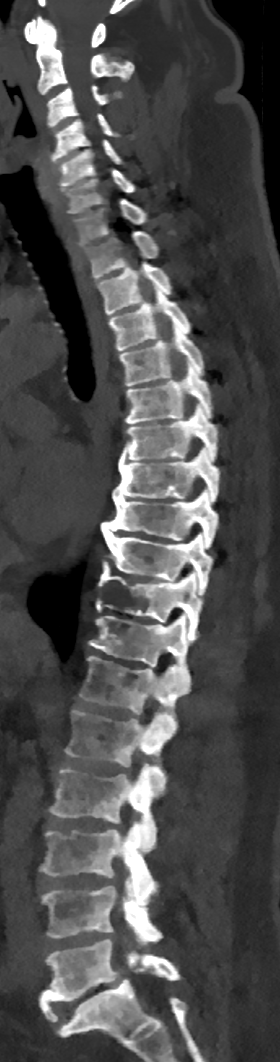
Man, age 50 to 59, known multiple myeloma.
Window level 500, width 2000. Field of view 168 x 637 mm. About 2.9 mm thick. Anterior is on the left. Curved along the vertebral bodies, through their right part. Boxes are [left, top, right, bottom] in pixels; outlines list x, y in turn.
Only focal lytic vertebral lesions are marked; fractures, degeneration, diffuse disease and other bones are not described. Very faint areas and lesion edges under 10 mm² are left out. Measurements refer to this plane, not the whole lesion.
Spine CT, sagittal reformat, monoenergetic 40 keV image; low-dose technique without contrast.
Levels shown: C1 to L5.
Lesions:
6 mm focal lytic lesion, at [135, 359, 143, 365]. 7 mm focal lytic lesion, at [158, 392, 166, 401]. 7 mm focal lytic lesion, at [164, 470, 174, 478]. Focal lytic lesion, 7 mm, at [144, 556, 153, 564]. Focal lytic lesion, 30 mm, outline [110, 580, 119, 581, 133, 597, 142, 597, 148, 601, 148, 606, 145, 610, 143, 612, 140, 608, 132, 607, 121, 609, 111, 603, 104, 603, 102, 600, 103, 587]. Focal lytic lesion, 8 mm, at [117, 623, 128, 631]. 18 mm focal lytic lesion, seen as 2 separate areas, of which the first was measured, [89, 665, 104, 693] and [105, 684, 115, 699]. Focal lytic lesion, 10 mm, at [123, 673, 137, 685]. 5 mm focal lytic lesion, at [97, 735, 104, 741]. Focal lytic lesion, 20 mm, at [66, 836, 97, 856]. Focal lytic lesion, 18 mm, at [55, 902, 83, 919].
Total: eleven focal lytic lesions. Largest: 30 mm.